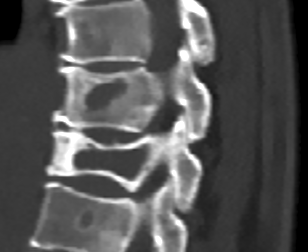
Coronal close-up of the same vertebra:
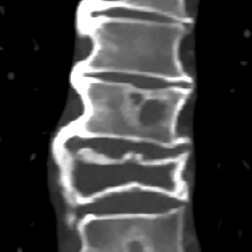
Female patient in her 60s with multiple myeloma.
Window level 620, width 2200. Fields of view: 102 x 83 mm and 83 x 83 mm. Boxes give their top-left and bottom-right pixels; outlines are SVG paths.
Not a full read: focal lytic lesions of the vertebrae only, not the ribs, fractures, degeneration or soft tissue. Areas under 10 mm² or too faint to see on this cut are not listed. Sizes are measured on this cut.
Two enlarged CT reformats of a vertebra, sagittal then coronal, monoenergetic 40 keV image; non-contrast, dual-layer spectral CT.
Thoracic spine.
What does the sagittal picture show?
Focal osteolytic lesion, 15 x 8 mm, outline M117 80L126 84L123 93L110 98L101 108L88 109L85 100L92 87Z.
Focal osteolytic lesion, 25 x 10 mm, outline M145 145L147 146L145 159L137 172L130 177L105 168H78L74 164V156L82 151L86 152L90 149L101 152L129 151L140 149Z.
Focal osteolytic lesion, 6 x 4 mm, at x1=80 y1=211 x2=92 y2=228.
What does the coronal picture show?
- Focal osteolytic lesion, 10 x 8 mm, outline M150 99L163 104V117L146 126L140 120V108Z.
- Focal osteolytic lesion, 33 x 11 mm, outline M78 161L86 165L136 163L151 168L172 165L168 172L171 185L164 187L128 180L87 195L74 187V169Z.
- Focal osteolytic lesion, partly visible, at x1=127 y1=241 x2=142 y2=251.
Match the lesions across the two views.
Sagittal x1=85 y1=80 x2=126 y2=110 matches coronal x1=140 y1=99 x2=163 y2=126; AP 14 mm, transverse 8 mm, craniocaudal 10 mm.
The lesion at x1=74 y1=145 x2=147 y2=177 (sagittal) is the one at x1=74 y1=161 x2=172 y2=195 (coronal): 24 mm front to back, 32 mm side to side, 11 mm tall.